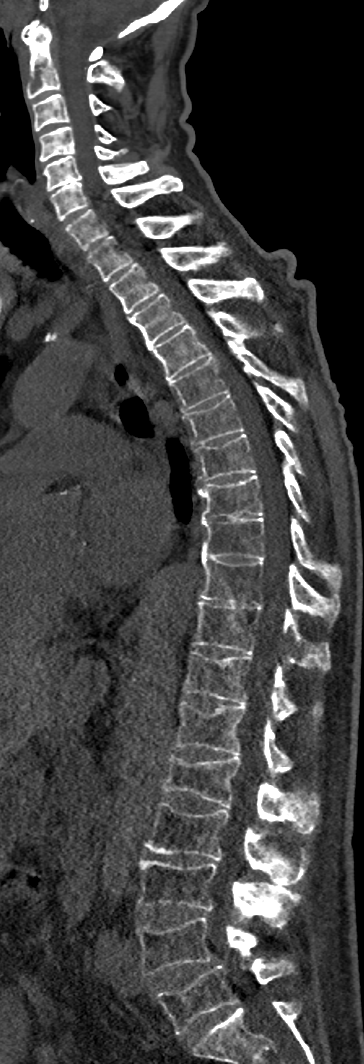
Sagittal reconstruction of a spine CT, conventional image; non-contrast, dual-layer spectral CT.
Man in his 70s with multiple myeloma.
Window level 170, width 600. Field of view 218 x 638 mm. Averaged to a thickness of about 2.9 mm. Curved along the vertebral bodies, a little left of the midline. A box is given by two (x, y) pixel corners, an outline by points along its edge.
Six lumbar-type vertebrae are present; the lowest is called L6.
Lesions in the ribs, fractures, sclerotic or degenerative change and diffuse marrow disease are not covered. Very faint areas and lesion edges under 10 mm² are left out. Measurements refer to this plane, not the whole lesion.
The image shows C1 to L6.
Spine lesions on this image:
| Finding | Size | Location |
|---|---|---|
| focal lytic lesion | 19 by 7 mm | (30, 64)-(44, 92) |
| focal lytic lesion | 13 by 4 mm | (56, 194)-(65, 214) |
| focal lytic lesion | 9 by 5 mm | (163, 345)-(174, 355) |
| focal lytic lesion | 13 by 9 mm | (205, 450)-(225, 465) |
| focal lytic lesion | 11 by 6 mm | (211, 493)-(225, 506) |
| focal lytic lesion | 7 by 5 mm | (211, 539)-(221, 547) |
| focal lytic lesion | 9 by 3 mm | (210, 626)-(224, 631) |
| focal lytic lesion | 9 by 6 mm | (246, 611)-(255, 624) |
| focal lytic lesion | 14 by 7 mm | (205, 663)-(222, 679) |
| focal lytic lesion | 8 by 6 mm | (171, 774)-(181, 784) |
| focal lytic lesion | 10 by 6 mm | (165, 815)-(180, 825) |
| focal lytic lesion | 26 by 17 mm | in 2 parts (size of the first), (145, 866)-(178, 901) and outline (202, 868) (210, 868) (211, 872) (209, 877) (204, 877) (201, 881) (198, 882) (199, 891) (201, 893) (196, 899) (194, 899) (192, 892) (197, 888) (192, 883) (193, 880) (188, 876) (194, 876) (197, 871) |
| focal lytic lesion | 11 by 8 mm | (144, 933)-(157, 947) |
| focal lytic lesion | 11 by 9 mm | in 3 parts (size of the first), (191, 945)-(205, 959), (185, 932)-(201, 942) and (196, 921)-(201, 929) |
| focal lytic lesion | 20 by 10 mm | outline (165, 996) (173, 996) (176, 1000) (179, 1000) (181, 1002) (180, 1013) (182, 1015) (188, 1016) (189, 1014) (191, 1014) (184, 1019) (183, 1023) (179, 1024) (176, 1021) (176, 1015) (171, 1011) (169, 1005) (165, 1002) |
| focal lytic lesion | 16 by 11 mm | (209, 979)-(228, 1002) |